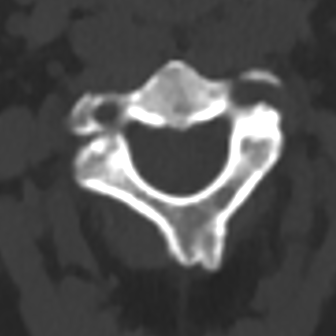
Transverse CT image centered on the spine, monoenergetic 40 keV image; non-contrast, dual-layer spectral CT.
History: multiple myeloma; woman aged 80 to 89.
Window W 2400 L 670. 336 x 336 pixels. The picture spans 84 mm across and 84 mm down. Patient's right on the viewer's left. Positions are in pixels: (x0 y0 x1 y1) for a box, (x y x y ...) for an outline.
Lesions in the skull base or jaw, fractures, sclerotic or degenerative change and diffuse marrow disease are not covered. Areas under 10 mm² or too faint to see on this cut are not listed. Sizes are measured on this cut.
Levels in the slice: C2 and C3.
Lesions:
No lytic lesion is recorded on this cut.